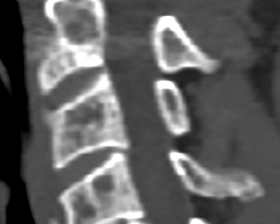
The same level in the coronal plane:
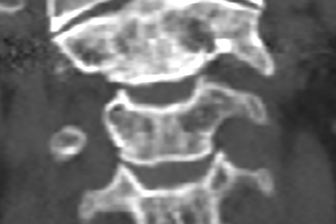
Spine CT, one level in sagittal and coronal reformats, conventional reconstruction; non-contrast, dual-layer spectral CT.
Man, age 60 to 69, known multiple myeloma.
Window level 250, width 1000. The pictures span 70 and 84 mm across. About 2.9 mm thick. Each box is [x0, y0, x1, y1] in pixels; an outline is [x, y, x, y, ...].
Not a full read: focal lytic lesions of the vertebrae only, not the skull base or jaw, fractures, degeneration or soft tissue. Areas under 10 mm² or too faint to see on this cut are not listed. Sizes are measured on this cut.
The pictures show the cervical spine.
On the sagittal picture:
0.8 x 0.5 cm osteolytic lesion, at [69, 105, 99, 125].
Partly shown osteolytic lesion, outline [79, 194, 95, 213, 77, 223, 73, 205].
0.5 x 0.4 cm osteolytic lesion, at [93, 175, 111, 192].
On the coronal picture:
0.8 x 0.3 cm osteolytic lesion, outline [192, 21, 197, 22, 199, 30, 210, 38, 208, 47, 192, 37, 188, 27].
1.1 x 0.5 cm osteolytic lesion, at [180, 104, 218, 133]; about 100 HU inside.
Partly shown osteolytic lesion, at [182, 208, 194, 223].
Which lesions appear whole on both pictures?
The lesion at [69, 105, 99, 125] (sagittal) is the one at [180, 104, 218, 133] (coronal): 8 mm front to back, 10 mm side to side, 7 mm tall.